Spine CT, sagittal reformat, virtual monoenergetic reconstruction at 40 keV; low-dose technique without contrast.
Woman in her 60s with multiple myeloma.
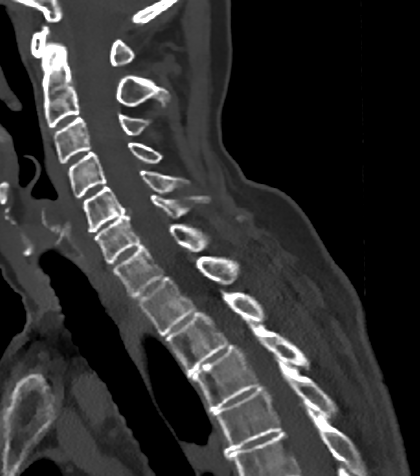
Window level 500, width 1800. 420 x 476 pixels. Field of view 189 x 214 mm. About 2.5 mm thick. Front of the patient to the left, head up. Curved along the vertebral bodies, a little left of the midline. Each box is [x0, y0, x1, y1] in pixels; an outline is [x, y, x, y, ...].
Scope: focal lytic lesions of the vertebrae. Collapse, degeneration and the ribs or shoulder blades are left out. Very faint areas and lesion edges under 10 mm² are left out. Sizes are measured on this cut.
The image shows C1 to T5.
Levels:
C1: [31, 27, 134, 65]; C2: [42, 44, 168, 126]; C3: [53, 114, 149, 162]; C4: [68, 144, 162, 197]; C5: [82, 171, 186, 231]; C6: [95, 195, 206, 263]; C7: [114, 224, 206, 296]; T1: [139, 257, 238, 334]; T2: [167, 293, 262, 374]; T3: [190, 325, 307, 409]; T4: [214, 359, 334, 451]; T5: [225, 411, 363, 475]
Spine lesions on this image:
Osteolytic lesion, 8 by 3 mm, at [49, 90, 64, 99]. Osteolytic lesion, 14 by 6 mm, at [175, 334, 195, 363]. 15 by 5 mm osteolytic lesion, at [195, 318, 214, 347]. Osteolytic lesion, 12 by 4 mm, at [206, 374, 218, 398]. Osteolytic lesion, 8 by 3 mm, at [278, 347, 292, 356]. Osteolytic lesion, 7 by 2 mm, at [233, 427, 238, 441]. Osteolytic lesion, 5 by 3 mm, at [283, 441, 289, 451].
In all, seven osteolytic lesions on this image.